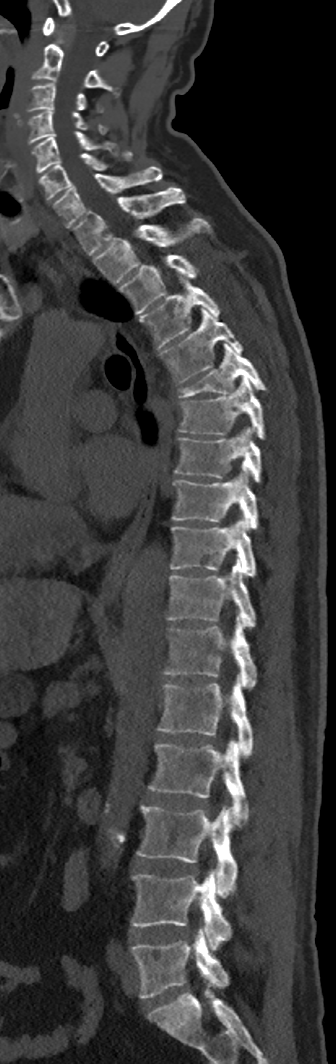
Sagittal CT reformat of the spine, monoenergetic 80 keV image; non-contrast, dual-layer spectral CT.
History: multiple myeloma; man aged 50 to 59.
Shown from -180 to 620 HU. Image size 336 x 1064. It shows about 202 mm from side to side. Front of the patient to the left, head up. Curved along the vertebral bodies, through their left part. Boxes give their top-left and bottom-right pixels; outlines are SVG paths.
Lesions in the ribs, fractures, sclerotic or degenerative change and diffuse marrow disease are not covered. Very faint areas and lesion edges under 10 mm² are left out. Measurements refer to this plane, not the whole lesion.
The image shows C1 to L5.
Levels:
C1: x1=42 y1=18 x2=108 y2=56; C2: x1=32 y1=43 x2=119 y2=96; C3: x1=28 y1=83 x2=86 y2=110; C4: x1=29 y1=110 x2=106 y2=142; C5: x1=32 y1=132 x2=115 y2=172; C6: x1=39 y1=153 x2=130 y2=199; C7: x1=53 y1=167 x2=161 y2=227; T1: x1=73 y1=188 x2=184 y2=254; T2: x1=94 y1=219 x2=209 y2=283; T3: x1=120 y1=255 x2=195 y2=313; T4: x1=140 y1=282 x2=218 y2=348; T5: x1=160 y1=310 x2=242 y2=382; T6: x1=181 y1=345 x2=264 y2=396; T7: x1=178 y1=377 x2=264 y2=438; T8: x1=175 y1=429 x2=261 y2=481; T9: x1=172 y1=464 x2=257 y2=528; T10: x1=169 y1=520 x2=256 y2=576; T11: x1=167 y1=561 x2=255 y2=626; T12: x1=164 y1=618 x2=256 y2=688; L1: x1=157 y1=683 x2=252 y2=755; L2: x1=149 y1=741 x2=248 y2=825; L3: x1=136 y1=806 x2=236 y2=897; L4: x1=131 y1=871 x2=231 y2=950; L5: x1=131 y1=929 x2=228 y2=997
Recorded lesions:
[{"label": "osteolytic lesion", "size": "8 mm", "location": "x1=49 y1=54 x2=57 y2=66"},
{"label": "osteolytic lesion", "size": "9 mm", "location": "x1=48 y1=171 x2=62 y2=181"},
{"label": "osteolytic lesion", "size": "7 mm", "location": "x1=88 y1=214 x2=95 y2=224"},
{"label": "osteolytic lesion", "size": "6 mm", "location": "x1=102 y1=228 x2=109 y2=235"},
{"label": "osteolytic lesion", "size": "15 mm", "location": "x1=128 y1=280 x2=146 y2=304"},
{"label": "osteolytic lesion", "size": "7 mm", "location": "x1=159 y1=328 x2=168 y2=336"},
{"label": "osteolytic lesion", "size": "11 mm", "location": "x1=164 y1=301 x2=174 y2=318"},
{"label": "osteolytic lesion", "size": "9 mm", "location": "x1=180 y1=348 x2=189 y2=361"},
{"label": "osteolytic lesion", "size": "7 mm", "location": "x1=200 y1=555 x2=209 y2=564"},
{"label": "osteolytic lesion", "size": "13 mm", "location": "x1=167 y1=829 x2=178 y2=849"},
{"label": "osteolytic lesion", "size": "7 mm", "location": "x1=151 y1=949 x2=160 y2=960"}]